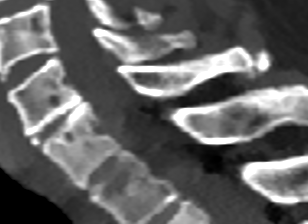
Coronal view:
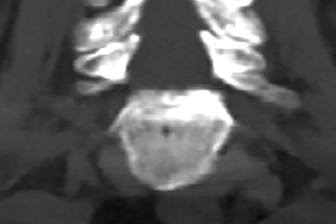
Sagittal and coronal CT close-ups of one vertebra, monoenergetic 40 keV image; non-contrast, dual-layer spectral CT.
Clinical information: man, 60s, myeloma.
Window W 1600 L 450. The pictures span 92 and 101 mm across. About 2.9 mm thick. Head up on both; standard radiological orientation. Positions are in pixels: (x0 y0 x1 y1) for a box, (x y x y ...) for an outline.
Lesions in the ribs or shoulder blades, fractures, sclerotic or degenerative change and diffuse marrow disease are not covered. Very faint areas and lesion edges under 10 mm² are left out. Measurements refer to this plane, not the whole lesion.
Cervical and thoracic spine.
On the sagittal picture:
| Label | Size on this cut | Position |
|---|---|---|
| focal osteolytic lesion | 0.8 x 0.4 cm | (106 174 127 194) |
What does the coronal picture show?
No lytic lesion was outlined on this cut.